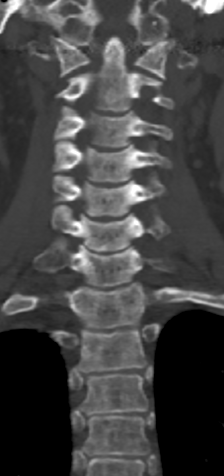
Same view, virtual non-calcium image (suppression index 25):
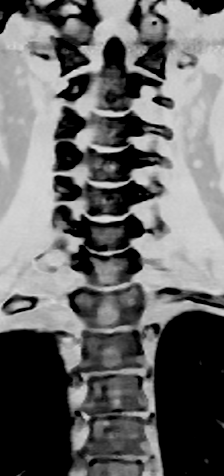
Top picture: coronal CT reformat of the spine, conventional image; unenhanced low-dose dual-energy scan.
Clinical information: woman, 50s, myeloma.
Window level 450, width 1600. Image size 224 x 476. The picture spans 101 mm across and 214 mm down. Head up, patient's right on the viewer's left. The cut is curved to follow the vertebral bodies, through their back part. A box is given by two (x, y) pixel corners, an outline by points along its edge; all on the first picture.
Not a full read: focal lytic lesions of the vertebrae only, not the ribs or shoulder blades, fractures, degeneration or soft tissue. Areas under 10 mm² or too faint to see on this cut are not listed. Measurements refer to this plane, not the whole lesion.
Levels shown: C1 to T5.
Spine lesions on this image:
No focal lytic lesion is marked on this image.